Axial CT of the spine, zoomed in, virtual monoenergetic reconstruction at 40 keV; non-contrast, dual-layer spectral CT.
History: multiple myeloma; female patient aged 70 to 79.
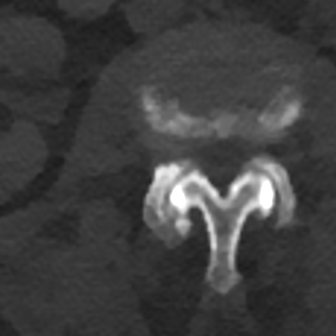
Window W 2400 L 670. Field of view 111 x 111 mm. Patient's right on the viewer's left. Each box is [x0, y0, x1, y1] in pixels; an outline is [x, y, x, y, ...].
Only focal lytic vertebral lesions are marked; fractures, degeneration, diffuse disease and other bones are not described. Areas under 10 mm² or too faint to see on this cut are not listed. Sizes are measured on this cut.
The slice lies in the lumbar spine.
The slice cuts parts of L2 and L3.
Vertebra: [143, 97, 300, 292].
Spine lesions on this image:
No lytic lesion was outlined on this cut.